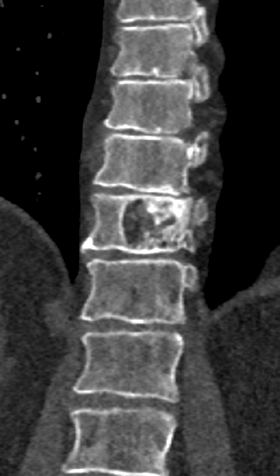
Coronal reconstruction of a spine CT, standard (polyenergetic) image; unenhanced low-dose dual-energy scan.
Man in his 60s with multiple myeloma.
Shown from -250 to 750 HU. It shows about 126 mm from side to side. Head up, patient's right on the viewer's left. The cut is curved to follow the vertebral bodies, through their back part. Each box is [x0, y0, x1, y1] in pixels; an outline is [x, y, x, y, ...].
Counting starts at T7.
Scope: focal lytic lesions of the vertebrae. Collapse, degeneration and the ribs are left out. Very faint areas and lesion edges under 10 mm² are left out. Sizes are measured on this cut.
Levels shown: T7 to L2.
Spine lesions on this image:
- 2.1 x 0.9 cm lytic lesion, at [123, 199, 142, 243].
- 0.6 x 0.3 cm lytic lesion, at [171, 289, 177, 301].